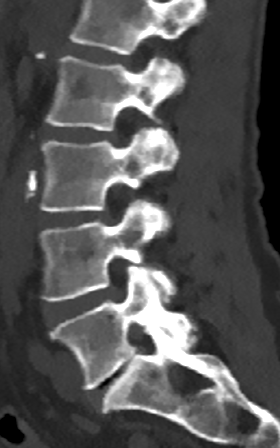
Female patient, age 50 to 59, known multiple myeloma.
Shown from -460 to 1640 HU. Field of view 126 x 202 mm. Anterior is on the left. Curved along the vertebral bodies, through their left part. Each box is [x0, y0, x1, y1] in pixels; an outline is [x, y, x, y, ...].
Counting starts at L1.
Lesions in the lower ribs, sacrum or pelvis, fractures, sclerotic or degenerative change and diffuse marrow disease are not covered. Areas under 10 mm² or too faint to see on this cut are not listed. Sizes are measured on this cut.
Sagittal CT reformat of the spine, monoenergetic 40 keV image; non-contrast, dual-layer spectral CT.
The image shows L1 to L5.
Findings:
11 mm osteolytic lesion, at [70, 78, 88, 98].
8 mm osteolytic lesion, at [77, 247, 93, 260].